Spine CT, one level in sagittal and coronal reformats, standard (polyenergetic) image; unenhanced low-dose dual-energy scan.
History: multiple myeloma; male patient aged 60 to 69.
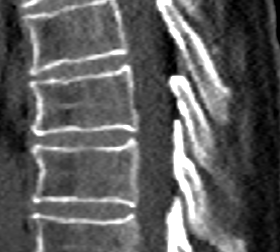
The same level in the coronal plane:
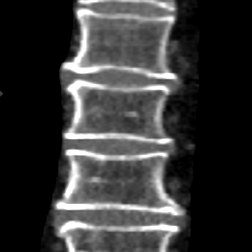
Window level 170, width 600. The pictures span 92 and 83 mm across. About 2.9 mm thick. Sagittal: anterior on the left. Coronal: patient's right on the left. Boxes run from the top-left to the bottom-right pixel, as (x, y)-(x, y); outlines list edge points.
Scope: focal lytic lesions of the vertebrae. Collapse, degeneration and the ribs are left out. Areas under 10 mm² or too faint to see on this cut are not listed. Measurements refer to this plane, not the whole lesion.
The pictures show the thoracic spine.
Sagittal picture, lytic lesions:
6 by 4 mm lytic lesion, at (60, 109)-(71, 124). Partly shown lytic lesion, at (42, 222)-(63, 251).
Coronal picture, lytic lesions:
5 by 4 mm lytic lesion, at (78, 238)-(91, 249).